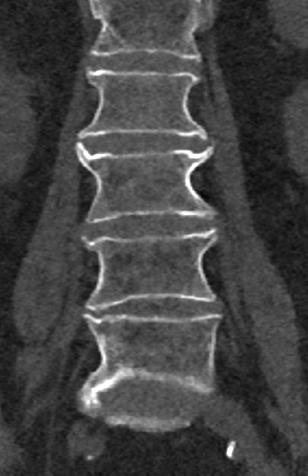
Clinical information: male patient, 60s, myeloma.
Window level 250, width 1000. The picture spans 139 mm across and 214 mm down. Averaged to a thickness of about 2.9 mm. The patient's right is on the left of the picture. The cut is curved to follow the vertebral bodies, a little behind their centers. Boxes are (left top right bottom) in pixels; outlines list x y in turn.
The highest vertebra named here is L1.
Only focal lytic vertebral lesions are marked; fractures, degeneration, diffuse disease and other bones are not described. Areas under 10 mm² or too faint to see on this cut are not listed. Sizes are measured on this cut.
Spine CT, coronal reformat, standard (polyenergetic) image; low-dose, no contrast.
Levels shown: L1 to L5.
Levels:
L1: (88 0 204 59)
L2: (79 69 206 137)
L3: (77 145 213 222)
L4: (83 230 216 309)
L5: (79 315 219 407)
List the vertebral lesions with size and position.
| Finding | Size | Location |
|---|---|---|
| osteolytic lesion | partly shown, mean about 30 HU | in 3 parts, outline (108 0 191 0 191 9 180 24 183 28 180 38 172 42 176 43 175 49 162 47 156 37 154 43 149 40 137 48 137 42 127 43 123 35 110 25 108 18 114 2 109 4), (111 35 117 46) and (99 45 109 50) |